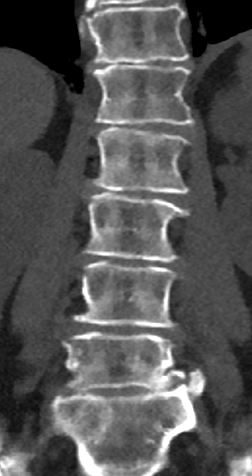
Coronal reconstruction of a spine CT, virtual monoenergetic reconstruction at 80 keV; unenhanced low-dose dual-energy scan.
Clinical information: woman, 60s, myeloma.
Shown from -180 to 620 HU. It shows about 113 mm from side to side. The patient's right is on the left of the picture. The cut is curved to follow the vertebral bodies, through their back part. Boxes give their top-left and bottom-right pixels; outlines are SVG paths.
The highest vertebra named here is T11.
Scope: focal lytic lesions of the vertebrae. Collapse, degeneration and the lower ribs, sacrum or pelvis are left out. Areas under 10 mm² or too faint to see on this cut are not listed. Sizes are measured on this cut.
Levels shown: T11 to L5.
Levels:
T11: x1=86 y1=0 x2=144 y2=8
T12: x1=88 y1=5 x2=188 y2=62
L1: x1=94 y1=66 x2=192 y2=124
L2: x1=94 y1=129 x2=188 y2=192
L3: x1=85 y1=194 x2=188 y2=261
L4: x1=74 y1=261 x2=175 y2=326
L5: x1=63 y1=332 x2=182 y2=390
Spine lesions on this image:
No lytic lesion is recorded on this cut.